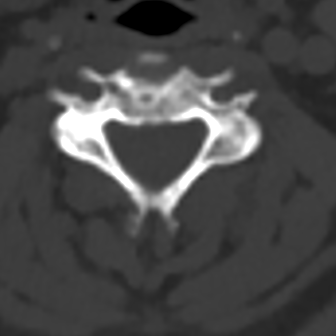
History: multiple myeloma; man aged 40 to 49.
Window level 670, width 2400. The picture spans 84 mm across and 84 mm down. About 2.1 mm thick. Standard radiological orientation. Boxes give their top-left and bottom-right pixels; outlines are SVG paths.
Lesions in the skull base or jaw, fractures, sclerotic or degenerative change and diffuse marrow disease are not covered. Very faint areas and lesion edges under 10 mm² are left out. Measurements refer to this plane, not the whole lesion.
Axial CT of the spine, zoomed in, virtual monoenergetic reconstruction at 40 keV; low-dose, no contrast.
Cervical spine.
This is C4.
C4 lies at x1=50 y1=70 x2=260 y2=232.
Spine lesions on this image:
No lytic lesion is recorded on this cut.